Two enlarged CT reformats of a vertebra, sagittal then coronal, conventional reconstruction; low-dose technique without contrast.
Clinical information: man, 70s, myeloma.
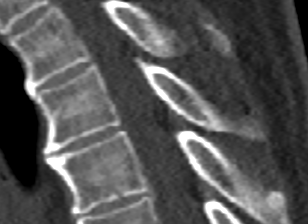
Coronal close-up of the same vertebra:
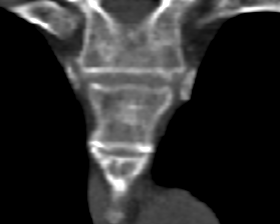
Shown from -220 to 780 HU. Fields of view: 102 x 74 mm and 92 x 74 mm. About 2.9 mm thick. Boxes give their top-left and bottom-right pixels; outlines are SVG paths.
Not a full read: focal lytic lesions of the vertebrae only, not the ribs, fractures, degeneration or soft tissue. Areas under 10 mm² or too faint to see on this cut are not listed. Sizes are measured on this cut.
Thoracic spine.
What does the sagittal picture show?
No focal lytic lesion is marked on this image.
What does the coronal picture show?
No lytic lesion is recorded on this cut.